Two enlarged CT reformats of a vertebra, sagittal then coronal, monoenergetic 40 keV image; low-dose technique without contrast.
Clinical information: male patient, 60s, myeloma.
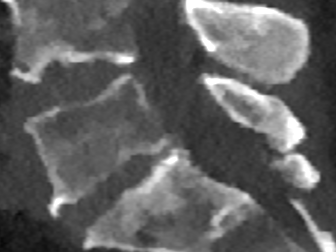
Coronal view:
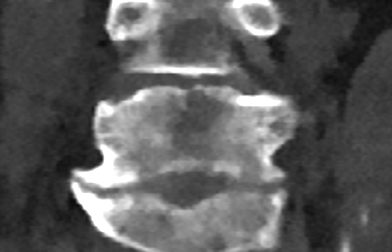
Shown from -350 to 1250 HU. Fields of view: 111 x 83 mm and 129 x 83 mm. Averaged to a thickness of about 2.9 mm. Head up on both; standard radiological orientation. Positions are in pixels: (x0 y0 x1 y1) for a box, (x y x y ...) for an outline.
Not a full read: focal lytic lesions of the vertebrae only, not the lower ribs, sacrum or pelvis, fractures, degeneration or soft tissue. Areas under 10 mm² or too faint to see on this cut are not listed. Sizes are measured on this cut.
Lumbar spine.
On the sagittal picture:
20 x 14 mm focal lytic lesion, outline (123 8 126 9 129 19 129 22 124 25 126 32 132 34 127 41 134 44 135 48 109 50 106 47 96 47 93 50 81 50 82 46 74 41 77 40 76 37 85 33 98 35 99 30 106 23 96 10 106 10 109 17 116 17). Focal lytic lesion, 39 x 19 mm, outline (123 84 131 84 135 88 138 110 143 112 149 122 160 128 161 136 155 141 127 136 136 133 136 123 122 116 108 116 104 112 86 113 81 124 75 127 76 133 68 138 60 138 57 130 45 126 47 122 55 122 58 114 66 108 86 108 91 104 102 104 108 97 120 95).
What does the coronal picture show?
Focal lytic lesion, 6 x 4 mm, at (121 8 138 21). Focal lytic lesion, 19 x 11 mm, at (161 30 215 63). Focal lytic lesion, 22 x 14 mm, outline (188 95 205 95 209 99 226 103 205 132 189 134 194 144 207 144 207 147 180 149 172 142 169 129 180 121 181 112 188 110 186 105).
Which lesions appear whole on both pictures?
Sagittal (74 8 135 50) matches coronal (161 30 215 63); AP 20 mm, transverse 18 mm, craniocaudal 14 mm.
Sagittal (45 84 161 141) matches coronal (169 95 226 149); AP 38 mm, transverse 19 mm, craniocaudal 19 mm.